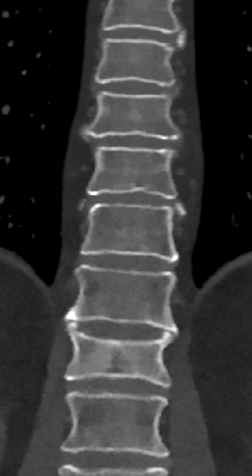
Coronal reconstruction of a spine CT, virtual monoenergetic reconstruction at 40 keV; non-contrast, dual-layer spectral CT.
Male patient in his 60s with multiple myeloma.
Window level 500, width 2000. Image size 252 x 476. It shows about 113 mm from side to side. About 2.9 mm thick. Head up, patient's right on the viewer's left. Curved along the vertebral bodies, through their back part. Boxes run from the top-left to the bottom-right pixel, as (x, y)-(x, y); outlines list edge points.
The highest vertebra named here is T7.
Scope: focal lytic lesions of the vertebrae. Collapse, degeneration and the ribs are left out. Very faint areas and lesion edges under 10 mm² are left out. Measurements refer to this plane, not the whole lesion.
The image shows T7 to L3.
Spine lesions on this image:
Partly visible lytic lesion, at (114, 0)-(125, 6). 11 x 7 mm lytic lesion, at (84, 271)-(98, 294). 11 x 8 mm lytic lesion, at (107, 351)-(128, 372). Lytic lesion, 12 x 8 mm, at (77, 408)-(96, 431). 8 x 4 mm lytic lesion, at (136, 416)-(152, 425).
Total: five lytic lesions.